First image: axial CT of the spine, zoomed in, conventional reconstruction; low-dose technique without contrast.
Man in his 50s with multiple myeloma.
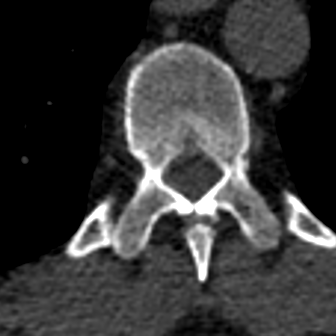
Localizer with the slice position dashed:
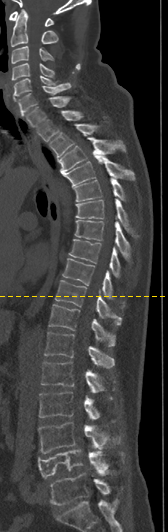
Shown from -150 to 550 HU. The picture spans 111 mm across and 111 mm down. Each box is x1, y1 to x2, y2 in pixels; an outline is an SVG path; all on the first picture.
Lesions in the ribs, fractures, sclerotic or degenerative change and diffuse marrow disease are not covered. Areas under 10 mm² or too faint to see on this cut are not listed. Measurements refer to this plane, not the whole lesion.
The slice cuts parts of T9 and T10.
The vertebra's cross-section is at x1=113 y1=43 x2=278 y2=256.
Findings:
No lytic lesion is recorded on this cut.